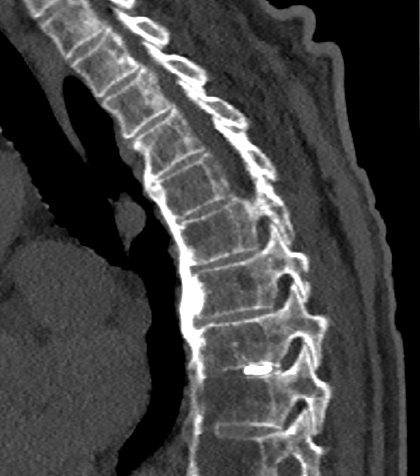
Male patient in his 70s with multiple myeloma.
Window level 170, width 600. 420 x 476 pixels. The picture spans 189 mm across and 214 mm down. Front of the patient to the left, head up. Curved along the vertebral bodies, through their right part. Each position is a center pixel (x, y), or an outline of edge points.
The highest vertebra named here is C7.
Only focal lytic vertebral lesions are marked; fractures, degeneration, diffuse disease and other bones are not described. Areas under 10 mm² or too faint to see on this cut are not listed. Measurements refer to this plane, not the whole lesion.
Sagittal reconstruction of a spine CT, 80 keV virtual monoenergetic image; low-dose technique without contrast.
Levels shown: C7 to T10.
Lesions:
| Label | Size on this cut | Position |
|---|---|---|
| focal lytic lesion | partly visible | center (38, 4) |
| focal lytic lesion | 6 x 4 mm | center (58, 25) |
| focal lytic lesion | 5 x 3 mm | center (67, 44) |
| focal lytic lesion | 6 x 3 mm | center (90, 70) |
| focal lytic lesion | 7 x 4 mm | center (115, 47) |
| focal lytic lesion | 12 x 10 mm | center (198, 234) |
| focal lytic lesion | 9 x 7 mm | center (244, 281) |
| focal lytic lesion | 8 x 7 mm | center (225, 356) |
| focal lytic lesion | 6 x 3 mm | center (275, 338) |
| focal lytic lesion | 4 x 4 mm | center (278, 397) |
| focal lytic lesion | partly visible | outline (214, 379) (233, 380) (246, 393) (241, 404) (226, 407) (217, 415) (212, 432) (218, 439) (229, 439) (233, 444) (254, 442) (257, 445) (259, 457) (249, 466) (252, 473) (248, 475) (199, 475) (197, 446) (199, 436) (205, 432) (202, 425) (210, 409) (197, 397) (204, 389) (204, 381) |